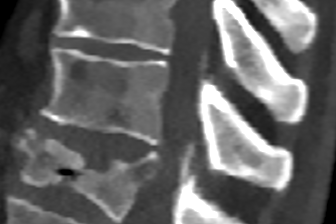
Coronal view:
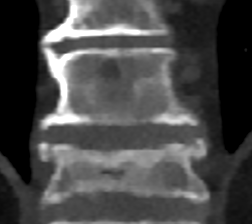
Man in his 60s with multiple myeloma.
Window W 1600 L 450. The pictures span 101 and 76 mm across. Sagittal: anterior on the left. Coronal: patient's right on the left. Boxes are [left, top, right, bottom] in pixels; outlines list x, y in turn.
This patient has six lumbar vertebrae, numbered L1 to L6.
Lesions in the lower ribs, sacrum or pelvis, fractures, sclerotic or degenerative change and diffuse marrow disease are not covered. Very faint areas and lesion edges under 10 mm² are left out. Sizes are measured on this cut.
Spine CT, one level in sagittal and coronal reformats, monoenergetic 40 keV image; low-dose technique without contrast.
The pictures show the thoracic and lumbar spine.
Centered on T11. Neighbors in view: T9, T10, T12 and L1.
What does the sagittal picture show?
Focal osteolytic lesion, 7 by 5 mm, at [71, 59, 86, 80]. Focal osteolytic lesion, 8 by 5 mm, at [106, 107, 129, 126].
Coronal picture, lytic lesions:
Focal osteolytic lesion, 8 by 6 mm, at [96, 58, 120, 79].
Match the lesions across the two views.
The lesion at [71, 59, 86, 80] (sagittal) is the one at [96, 58, 120, 79] (coronal): 5 mm front to back, 7 mm side to side, 6 mm tall.